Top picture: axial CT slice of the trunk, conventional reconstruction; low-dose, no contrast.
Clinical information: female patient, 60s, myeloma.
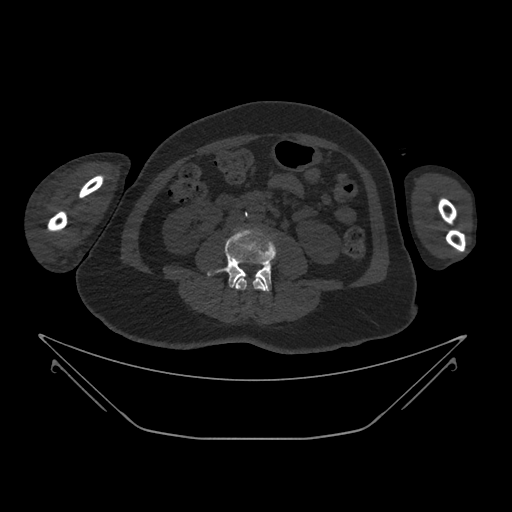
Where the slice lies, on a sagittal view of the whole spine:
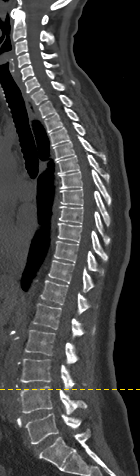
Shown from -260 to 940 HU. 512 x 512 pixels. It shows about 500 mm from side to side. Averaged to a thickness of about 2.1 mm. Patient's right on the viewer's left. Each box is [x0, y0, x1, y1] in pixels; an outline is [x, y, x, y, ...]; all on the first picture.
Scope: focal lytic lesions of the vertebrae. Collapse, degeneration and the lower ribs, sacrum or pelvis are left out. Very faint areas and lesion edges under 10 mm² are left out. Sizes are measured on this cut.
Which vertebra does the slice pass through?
The slice cuts parts of L3 and L4.
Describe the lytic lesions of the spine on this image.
No focal lytic lesion is marked on this image.